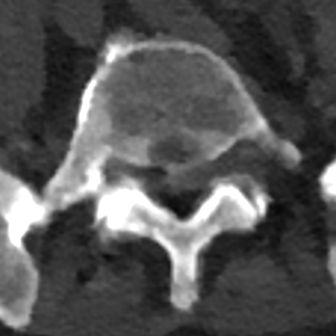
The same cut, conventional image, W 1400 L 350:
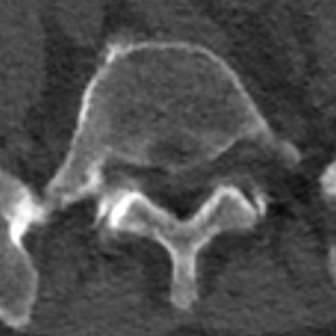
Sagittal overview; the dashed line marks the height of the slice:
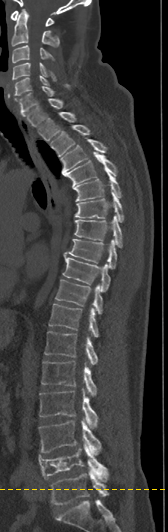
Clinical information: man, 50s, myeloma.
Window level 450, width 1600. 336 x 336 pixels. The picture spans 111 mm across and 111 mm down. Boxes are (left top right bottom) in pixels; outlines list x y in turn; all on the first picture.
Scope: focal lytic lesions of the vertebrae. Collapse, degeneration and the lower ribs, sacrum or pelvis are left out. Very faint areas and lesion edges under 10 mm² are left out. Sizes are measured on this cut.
First image: transverse CT image centered on the spine, 40 keV virtual monoenergetic image; unenhanced low-dose dual-energy scan.
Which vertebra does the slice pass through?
The slice passes through L5.
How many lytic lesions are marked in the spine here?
Two focal lytic lesions.
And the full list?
- Focal lytic lesion, 5 x 3 mm, at (130 53 143 61).
- Focal lytic lesion, 12 x 8 mm, at (154 136 190 162).